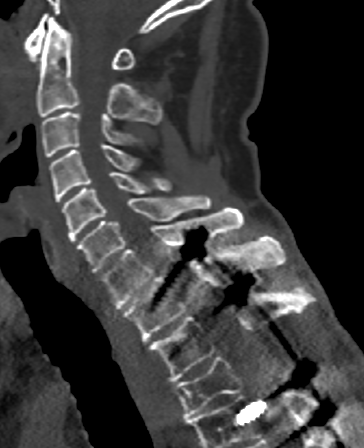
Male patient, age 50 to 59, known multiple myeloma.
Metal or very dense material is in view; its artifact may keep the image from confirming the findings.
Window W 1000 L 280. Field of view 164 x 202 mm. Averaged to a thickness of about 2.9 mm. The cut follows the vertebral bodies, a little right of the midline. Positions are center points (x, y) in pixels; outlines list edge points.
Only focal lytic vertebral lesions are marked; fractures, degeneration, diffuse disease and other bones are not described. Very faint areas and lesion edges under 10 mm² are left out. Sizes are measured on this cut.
Spine CT, sagittal reformat, standard (polyenergetic) image; non-contrast, dual-layer spectral CT.
The image shows C1 to T5.
Recorded lesions:
6 x 5 mm focal lytic lesion, seen as 2 separate areas, of which the first was measured, center (48, 79) and center (61, 64). 6 x 3 mm focal lytic lesion, at center (87, 203). Focal lytic lesion, 5 x 3 mm, at center (110, 232). Focal lytic lesion, 17 x 11 mm, outline (219, 362) (224, 364) (225, 380) (226, 384) (229, 386) (205, 394) (201, 391) (199, 382) (208, 380).
In all, four focal lytic lesions on this image. The largest measures 17 x 11 mm.